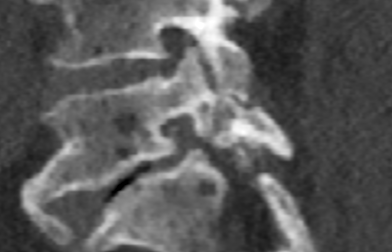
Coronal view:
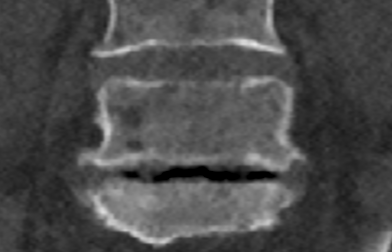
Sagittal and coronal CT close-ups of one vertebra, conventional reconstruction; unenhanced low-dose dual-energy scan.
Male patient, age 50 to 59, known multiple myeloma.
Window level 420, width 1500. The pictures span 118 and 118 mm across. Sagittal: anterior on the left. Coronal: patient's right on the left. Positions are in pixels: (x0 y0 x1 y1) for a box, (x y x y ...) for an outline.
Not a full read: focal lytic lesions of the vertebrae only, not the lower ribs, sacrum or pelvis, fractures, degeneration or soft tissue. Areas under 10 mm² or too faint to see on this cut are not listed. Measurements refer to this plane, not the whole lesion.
The pictures show the lumbar spine.
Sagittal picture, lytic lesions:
7 by 6 mm focal osteolytic lesion, at (115 115 136 134).
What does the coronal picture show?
- 7 by 6 mm focal osteolytic lesion, at (121 107 142 126).
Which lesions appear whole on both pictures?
The lesion at (115 115 136 134) (sagittal) is the one at (121 107 142 126) (coronal): 6 mm front to back, 6 mm side to side, 6 mm tall.